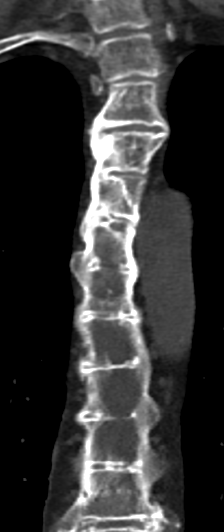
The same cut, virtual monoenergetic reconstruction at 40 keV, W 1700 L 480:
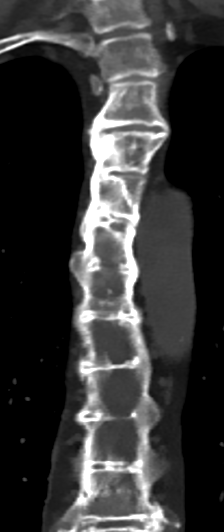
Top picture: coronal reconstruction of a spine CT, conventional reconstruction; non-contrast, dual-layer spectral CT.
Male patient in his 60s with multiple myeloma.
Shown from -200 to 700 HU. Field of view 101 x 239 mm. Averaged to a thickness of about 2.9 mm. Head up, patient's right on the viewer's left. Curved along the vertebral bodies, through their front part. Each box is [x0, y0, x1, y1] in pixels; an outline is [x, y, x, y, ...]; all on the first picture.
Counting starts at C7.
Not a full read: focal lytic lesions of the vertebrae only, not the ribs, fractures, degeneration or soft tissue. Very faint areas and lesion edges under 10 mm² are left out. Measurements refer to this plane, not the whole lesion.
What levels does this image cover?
Vertebrae in view: C7 to T11.
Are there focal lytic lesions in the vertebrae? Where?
21 mm osteolytic lesion, in 2 parts (size of the first), outline [114, 369, 134, 369, 135, 378, 141, 381, 141, 396, 135, 407, 128, 410, 128, 414, 125, 408, 108, 408, 99, 395, 99, 381, 104, 380] and outline [115, 320, 130, 334, 135, 351, 131, 359, 121, 363, 112, 363, 106, 354, 98, 355, 91, 336, 93, 321, 107, 321, 113, 325]; about 30 HU inside.
22 mm osteolytic lesion, outline [118, 419, 130, 420, 137, 425, 138, 452, 131, 462, 125, 460, 124, 457, 106, 453, 104, 458, 103, 452, 101, 451, 98, 455, 95, 449, 97, 428, 104, 422]; about 40 HU inside.
14 mm osteolytic lesion, outline [125, 473, 135, 475, 132, 479, 139, 494, 132, 500, 130, 500, 131, 490, 128, 487, 121, 486, 115, 491, 110, 487, 110, 482, 118, 481, 121, 475]; about 80 HU inside.